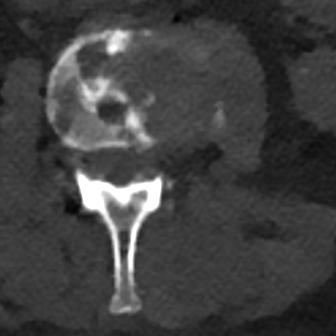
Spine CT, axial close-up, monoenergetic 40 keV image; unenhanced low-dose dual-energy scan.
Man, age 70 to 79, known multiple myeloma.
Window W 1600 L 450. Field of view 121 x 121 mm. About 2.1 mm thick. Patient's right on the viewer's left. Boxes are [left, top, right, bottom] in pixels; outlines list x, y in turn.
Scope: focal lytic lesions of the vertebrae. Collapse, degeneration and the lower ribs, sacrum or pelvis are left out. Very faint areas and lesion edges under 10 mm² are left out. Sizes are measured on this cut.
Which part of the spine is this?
Lumbar spine.
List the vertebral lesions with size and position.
Focal osteolytic lesion, 16 x 7 mm, at [56, 90, 77, 133].
Focal osteolytic lesion, 16 x 12 mm, seen as 3 separate areas, of which the first was measured, [77, 42, 116, 76], [98, 101, 124, 122] and [118, 131, 133, 141].